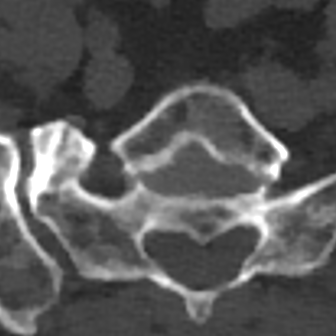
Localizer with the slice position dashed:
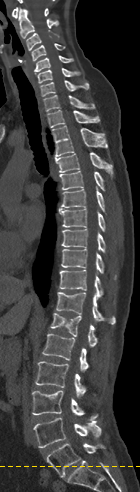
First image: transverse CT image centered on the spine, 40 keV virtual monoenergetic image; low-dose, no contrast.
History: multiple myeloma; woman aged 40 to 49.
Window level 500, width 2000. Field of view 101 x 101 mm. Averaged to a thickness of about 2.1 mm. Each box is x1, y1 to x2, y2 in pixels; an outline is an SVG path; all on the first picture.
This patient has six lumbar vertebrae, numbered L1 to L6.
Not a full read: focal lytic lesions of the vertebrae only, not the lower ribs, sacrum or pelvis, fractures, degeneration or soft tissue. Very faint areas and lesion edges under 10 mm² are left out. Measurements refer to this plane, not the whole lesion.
Level: L6.
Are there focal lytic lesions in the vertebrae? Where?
| Finding | Size | Location |
|---|---|---|
| osteolytic lesion | 6 x 4 mm | x1=173 y1=103 x2=185 y2=121 |